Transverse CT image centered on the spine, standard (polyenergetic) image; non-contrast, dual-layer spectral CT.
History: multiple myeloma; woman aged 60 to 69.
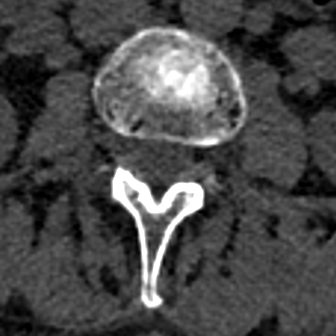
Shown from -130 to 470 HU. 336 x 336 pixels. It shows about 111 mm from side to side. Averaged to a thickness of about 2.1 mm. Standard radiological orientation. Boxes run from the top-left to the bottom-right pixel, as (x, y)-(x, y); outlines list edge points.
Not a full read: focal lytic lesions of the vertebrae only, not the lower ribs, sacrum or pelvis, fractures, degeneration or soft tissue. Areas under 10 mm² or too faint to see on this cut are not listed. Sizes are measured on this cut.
Region: lumbar spine.
This is L2.
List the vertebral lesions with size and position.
1.0 x 0.4 cm osteolytic lesion, outline (149, 219) (158, 223) (161, 232) (158, 246) (154, 250) (148, 244).
In all, one osteolytic lesion on this image.